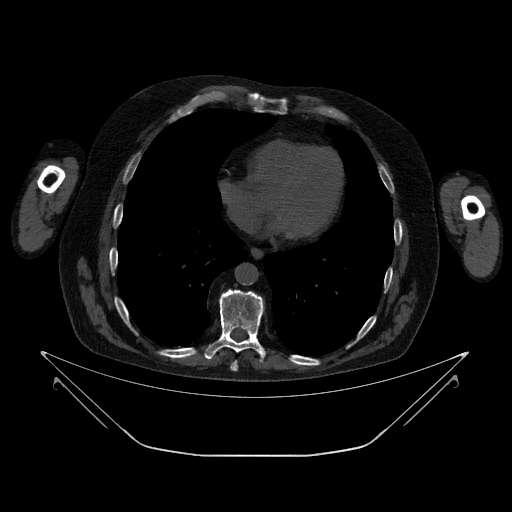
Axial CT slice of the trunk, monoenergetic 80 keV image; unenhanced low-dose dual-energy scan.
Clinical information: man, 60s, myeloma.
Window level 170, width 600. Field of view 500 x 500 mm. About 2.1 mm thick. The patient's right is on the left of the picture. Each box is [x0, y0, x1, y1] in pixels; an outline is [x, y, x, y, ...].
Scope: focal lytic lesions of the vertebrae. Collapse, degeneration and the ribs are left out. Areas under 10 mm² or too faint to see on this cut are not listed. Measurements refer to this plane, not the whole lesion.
Region: thoracic spine.
Levels in the slice: T9 and T10.
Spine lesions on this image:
Focal lytic lesion, 16 x 8 mm, at [245, 298, 253, 314].
Summary: one focal lytic lesion.